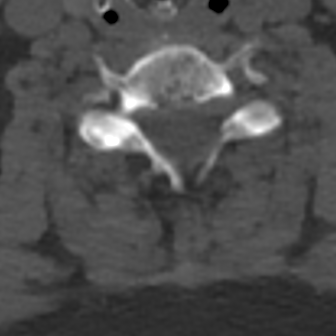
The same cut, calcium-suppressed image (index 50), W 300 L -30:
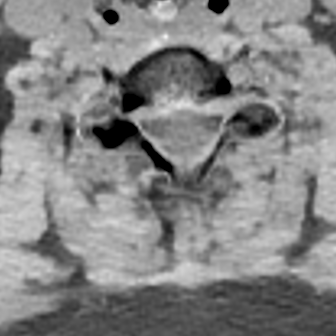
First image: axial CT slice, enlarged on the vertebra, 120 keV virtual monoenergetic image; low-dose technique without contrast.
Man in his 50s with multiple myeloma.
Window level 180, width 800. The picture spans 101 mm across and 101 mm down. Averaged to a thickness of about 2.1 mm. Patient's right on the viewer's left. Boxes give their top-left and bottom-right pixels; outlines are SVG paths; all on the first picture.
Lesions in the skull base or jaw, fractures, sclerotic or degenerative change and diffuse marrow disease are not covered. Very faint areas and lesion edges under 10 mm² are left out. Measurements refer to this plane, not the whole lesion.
Region: cervical spine.
Vertebra: x1=80 y1=41 x2=281 y2=190.
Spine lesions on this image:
6 x 3 mm osteolytic lesion, at x1=164 y1=80 x2=180 y2=96.